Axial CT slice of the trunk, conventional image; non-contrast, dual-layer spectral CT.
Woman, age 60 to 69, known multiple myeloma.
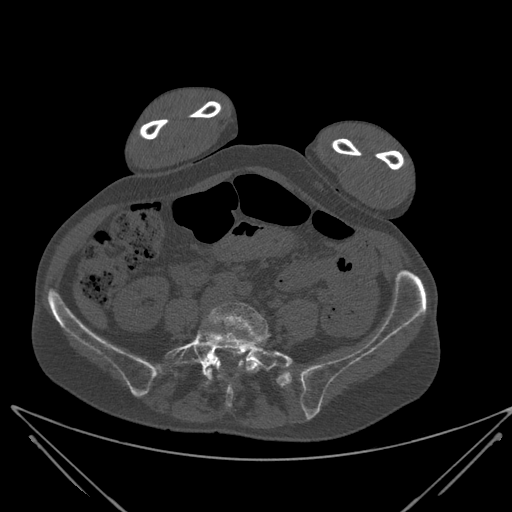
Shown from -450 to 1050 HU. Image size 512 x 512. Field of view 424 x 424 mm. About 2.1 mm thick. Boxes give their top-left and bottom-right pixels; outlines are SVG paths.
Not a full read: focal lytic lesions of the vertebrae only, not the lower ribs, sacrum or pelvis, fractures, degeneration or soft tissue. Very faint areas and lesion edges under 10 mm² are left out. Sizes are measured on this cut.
The slice lies in the lumbar spine.
Levels in the slice: L4 and L5.
Lesions:
No lytic lesion is recorded on this cut.